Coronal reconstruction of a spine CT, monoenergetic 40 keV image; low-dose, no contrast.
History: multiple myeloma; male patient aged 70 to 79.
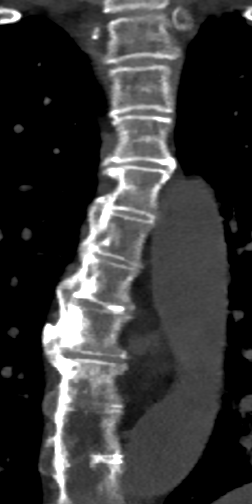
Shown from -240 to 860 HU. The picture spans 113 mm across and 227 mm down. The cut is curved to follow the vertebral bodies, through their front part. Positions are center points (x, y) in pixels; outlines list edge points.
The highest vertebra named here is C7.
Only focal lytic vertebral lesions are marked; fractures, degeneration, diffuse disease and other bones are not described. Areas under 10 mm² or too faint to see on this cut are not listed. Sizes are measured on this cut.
The image shows C7 to T10.
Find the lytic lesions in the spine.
4 x 3 mm lytic lesion, at center (121, 50).
4 x 3 mm lytic lesion, at center (123, 28).
8 x 2 mm lytic lesion, at center (156, 43).
4 x 3 mm lytic lesion, at center (85, 384).
Partly shown lytic lesion, outline (74, 412) (99, 414) (102, 437) (99, 450) (90, 446) (87, 453) (89, 466) (99, 469) (104, 476) (95, 484) (100, 503) (71, 503) (66, 490) (66, 471) (73, 465) (68, 459) (74, 442) (68, 439) (64, 429) (68, 425) (68, 415).